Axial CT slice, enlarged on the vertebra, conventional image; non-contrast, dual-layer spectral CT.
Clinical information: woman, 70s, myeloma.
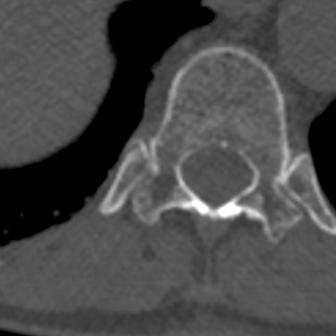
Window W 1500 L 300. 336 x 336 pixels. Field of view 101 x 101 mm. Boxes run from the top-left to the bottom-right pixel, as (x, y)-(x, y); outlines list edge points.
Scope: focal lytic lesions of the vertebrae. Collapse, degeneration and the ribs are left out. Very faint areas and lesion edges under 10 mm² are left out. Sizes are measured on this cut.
Region: thoracic spine.
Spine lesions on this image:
16 by 7 mm osteolytic lesion, at (149, 149)-(176, 200).